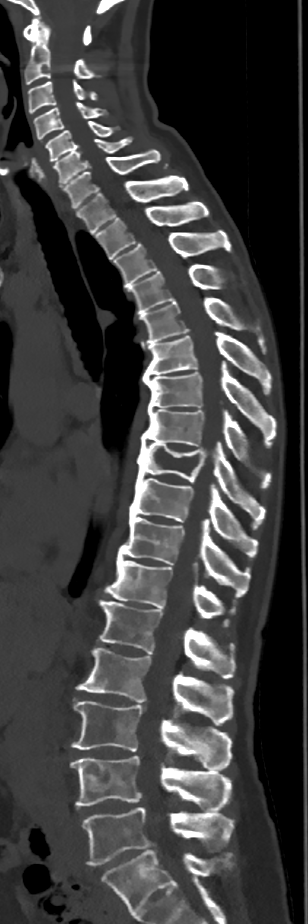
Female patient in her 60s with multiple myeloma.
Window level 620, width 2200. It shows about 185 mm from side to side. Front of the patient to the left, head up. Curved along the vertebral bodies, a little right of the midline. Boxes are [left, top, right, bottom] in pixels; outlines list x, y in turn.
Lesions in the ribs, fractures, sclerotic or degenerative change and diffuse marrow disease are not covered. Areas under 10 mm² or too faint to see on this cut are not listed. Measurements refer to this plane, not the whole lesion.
Sagittal reconstruction of a spine CT, 40 keV virtual monoenergetic image; non-contrast, dual-layer spectral CT.
Vertebrae in view: C1 to L5.
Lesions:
Lytic lesion, 6 x 5 mm, at [42, 65, 49, 72]. 27 x 14 mm lytic lesion, outline [160, 448, 162, 448, 173, 458, 192, 457, 198, 455, 197, 463, 192, 468, 189, 475, 176, 469, 163, 469, 157, 465, 154, 460, 154, 454]. 4 x 3 mm lytic lesion, at [102, 775, 108, 780].
In all, three lytic lesions on this image. Largest: 27 x 14 mm.